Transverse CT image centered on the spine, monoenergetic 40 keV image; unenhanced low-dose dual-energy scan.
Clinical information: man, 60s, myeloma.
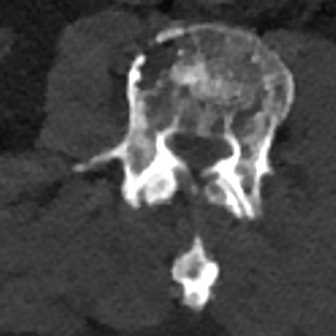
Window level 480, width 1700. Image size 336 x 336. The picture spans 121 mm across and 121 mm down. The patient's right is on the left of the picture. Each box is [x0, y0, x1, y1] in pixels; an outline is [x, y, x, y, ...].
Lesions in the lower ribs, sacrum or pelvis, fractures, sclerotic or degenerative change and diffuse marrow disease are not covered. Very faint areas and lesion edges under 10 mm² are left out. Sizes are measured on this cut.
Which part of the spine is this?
Region: lumbar spine.
Levels in the slice: L2 and L3.
Vertebra: [76, 23, 294, 217].
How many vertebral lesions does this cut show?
Three focal lytic lesions.
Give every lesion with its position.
- Focal lytic lesion, 27 mm, seen as 6 separate areas, of which the first was measured, outline [184, 34, 191, 35, 191, 43, 196, 51, 179, 49, 176, 52, 177, 59, 168, 68, 163, 68, 158, 73, 155, 84, 150, 89, 141, 89, 138, 86, 143, 78, 140, 68, 146, 61, 143, 51, 147, 47, 152, 47, 169, 39, 176, 39], outline [261, 88, 267, 92, 261, 101, 261, 108, 248, 119, 242, 132, 237, 136, 235, 135, 230, 127, 235, 111, 226, 109, 217, 111, 214, 105, 227, 107, 233, 104, 239, 105, 241, 109, 245, 110, 254, 102, 257, 92], outline [167, 81, 172, 84, 167, 96, 169, 108, 166, 111, 158, 111, 155, 116, 151, 117, 148, 114, 150, 107, 146, 99, 150, 96, 157, 96], outline [206, 29, 215, 36, 223, 34, 223, 40, 217, 42, 213, 48, 213, 51, 219, 55, 208, 60, 200, 45, 200, 38, 197, 33], outline [247, 53, 250, 53, 251, 62, 259, 66, 258, 78, 255, 81, 247, 81, 249, 76, 242, 63, 243, 57] and [211, 118, 223, 133].
- Focal lytic lesion, 5 mm, at [181, 118, 194, 128].
- Focal lytic lesion, 5 mm, at [276, 85, 283, 98].